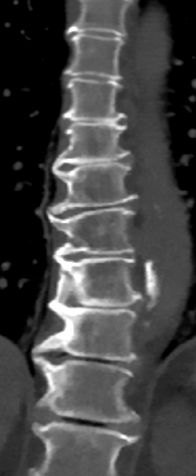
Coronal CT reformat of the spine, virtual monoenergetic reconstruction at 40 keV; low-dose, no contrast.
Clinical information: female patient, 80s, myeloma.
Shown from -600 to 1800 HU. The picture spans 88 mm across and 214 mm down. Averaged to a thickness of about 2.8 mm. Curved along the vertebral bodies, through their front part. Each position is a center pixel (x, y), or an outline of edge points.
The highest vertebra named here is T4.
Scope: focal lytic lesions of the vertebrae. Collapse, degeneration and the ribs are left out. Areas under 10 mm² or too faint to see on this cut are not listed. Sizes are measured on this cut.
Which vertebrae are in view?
Levels shown: T4 to L1.
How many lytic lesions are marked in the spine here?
One focal osteolytic lesion.
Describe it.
- Focal osteolytic lesion, 10 mm, at center (106, 270).